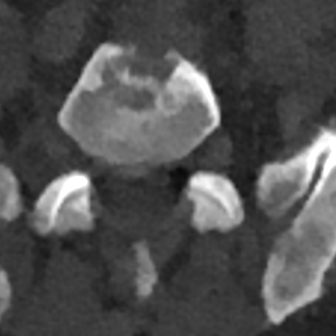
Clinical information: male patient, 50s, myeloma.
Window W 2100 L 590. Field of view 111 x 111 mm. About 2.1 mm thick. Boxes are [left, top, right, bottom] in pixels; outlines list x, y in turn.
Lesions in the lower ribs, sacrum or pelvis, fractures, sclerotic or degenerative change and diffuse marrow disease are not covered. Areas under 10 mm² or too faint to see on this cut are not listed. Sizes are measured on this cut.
Axial CT slice, enlarged on the vertebra, 40 keV virtual monoenergetic image; low-dose, no contrast.
Lumbar spine.
The slice passes through L5.
The vertebra's cross-section is at [58, 43, 225, 294].
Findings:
16 x 11 mm focal osteolytic lesion, in 2 parts (size of the first), [126, 45, 175, 81] and outline [107, 67, 112, 70, 113, 77, 118, 82, 116, 89, 118, 91, 124, 88, 147, 91, 154, 95, 151, 104, 145, 108, 131, 108, 120, 104, 115, 99, 116, 90, 102, 92, 100, 89, 105, 85, 102, 80, 102, 71].
Total: one focal osteolytic lesion.